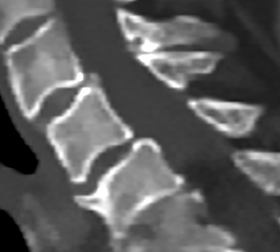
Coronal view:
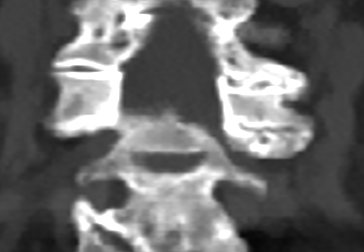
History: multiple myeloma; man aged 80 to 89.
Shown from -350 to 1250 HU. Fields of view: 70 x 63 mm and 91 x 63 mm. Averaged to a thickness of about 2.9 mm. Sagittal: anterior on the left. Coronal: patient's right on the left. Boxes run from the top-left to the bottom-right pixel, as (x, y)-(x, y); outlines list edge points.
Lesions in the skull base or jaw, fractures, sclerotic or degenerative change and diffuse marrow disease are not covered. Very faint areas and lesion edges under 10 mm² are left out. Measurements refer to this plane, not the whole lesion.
Sagittal and coronal CT close-ups of one vertebra, virtual monoenergetic reconstruction at 40 keV; unenhanced low-dose dual-energy scan.
Cervical spine.
The pictures are centered on C4. Neighbors in view: C2, C3, C5 and C6.
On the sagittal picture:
No lytic lesion was outlined on this cut.
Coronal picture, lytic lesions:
No lytic lesion was outlined on this cut.